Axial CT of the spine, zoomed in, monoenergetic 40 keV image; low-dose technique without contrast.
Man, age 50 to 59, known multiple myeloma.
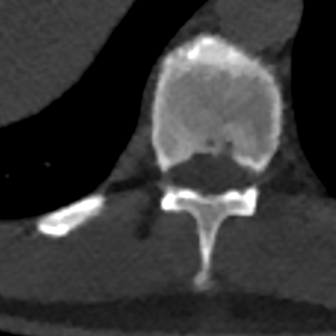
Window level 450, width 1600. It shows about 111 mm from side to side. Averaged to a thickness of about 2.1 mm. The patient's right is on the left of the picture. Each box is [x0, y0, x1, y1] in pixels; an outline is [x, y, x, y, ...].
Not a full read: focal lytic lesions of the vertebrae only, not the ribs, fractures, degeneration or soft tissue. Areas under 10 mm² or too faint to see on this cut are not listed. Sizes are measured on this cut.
Region: thoracic spine.
This is T11.
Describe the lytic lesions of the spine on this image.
No lytic lesion is recorded on this cut.